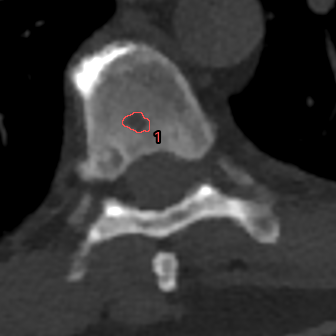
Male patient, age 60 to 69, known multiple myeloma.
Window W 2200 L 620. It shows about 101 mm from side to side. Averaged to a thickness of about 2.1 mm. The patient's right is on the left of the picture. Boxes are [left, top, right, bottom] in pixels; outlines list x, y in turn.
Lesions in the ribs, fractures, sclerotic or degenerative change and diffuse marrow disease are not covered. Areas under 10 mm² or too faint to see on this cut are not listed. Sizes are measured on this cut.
Transverse CT image centered on the spine, 40 keV virtual monoenergetic image; low-dose, no contrast.
Thoracic spine.
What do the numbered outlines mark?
1. Focal osteolytic lesion, 8 mm, outline [134, 113, 140, 113, 148, 121, 147, 130, 137, 131, 123, 123, 126, 117].